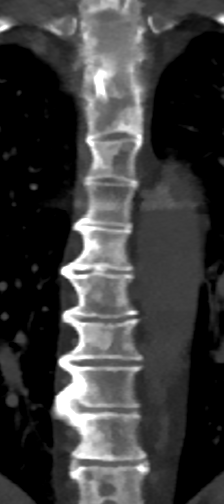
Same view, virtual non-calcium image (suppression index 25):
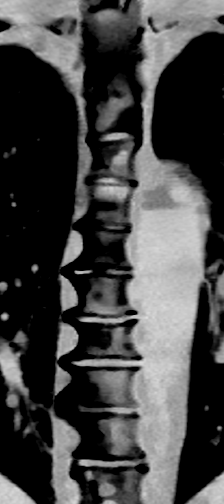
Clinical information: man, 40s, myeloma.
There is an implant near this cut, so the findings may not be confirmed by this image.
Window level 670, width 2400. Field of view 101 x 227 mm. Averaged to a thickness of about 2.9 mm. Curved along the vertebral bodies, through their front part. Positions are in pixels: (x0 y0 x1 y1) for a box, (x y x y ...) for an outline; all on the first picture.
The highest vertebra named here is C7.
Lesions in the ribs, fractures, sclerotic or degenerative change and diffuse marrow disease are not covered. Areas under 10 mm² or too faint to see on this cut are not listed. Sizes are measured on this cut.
First image: coronal reconstruction of a spine CT, 40 keV virtual monoenergetic image; non-contrast, dual-layer spectral CT.
Vertebrae in view: C7 to T11.
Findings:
Osteolytic lesion, 8 x 5 mm, at (113 150 127 163).
Osteolytic lesion, 8 x 6 mm, at (100 481 115 495).